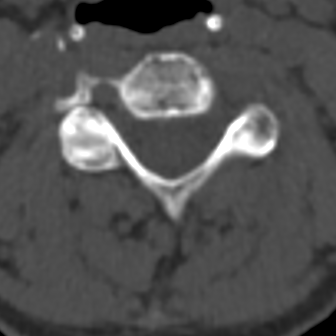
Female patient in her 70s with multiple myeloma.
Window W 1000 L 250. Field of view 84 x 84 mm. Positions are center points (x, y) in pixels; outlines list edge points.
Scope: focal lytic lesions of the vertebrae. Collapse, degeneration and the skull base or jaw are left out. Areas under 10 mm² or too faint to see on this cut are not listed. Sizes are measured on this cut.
Axial CT of the spine, zoomed in, conventional image; non-contrast, dual-layer spectral CT.
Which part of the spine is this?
Region: cervical spine.
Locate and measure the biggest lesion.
No lytic lesion is recorded on this cut.